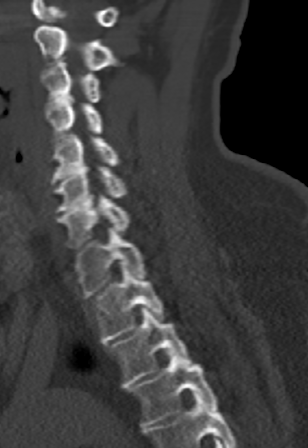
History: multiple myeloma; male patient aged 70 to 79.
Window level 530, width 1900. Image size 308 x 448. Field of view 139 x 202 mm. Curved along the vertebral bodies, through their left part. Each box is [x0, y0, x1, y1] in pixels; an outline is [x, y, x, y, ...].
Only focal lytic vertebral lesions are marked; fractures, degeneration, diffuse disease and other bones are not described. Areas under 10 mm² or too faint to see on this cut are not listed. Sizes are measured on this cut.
Spine CT, sagittal reformat, conventional image; low-dose, no contrast.
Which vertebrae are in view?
Vertebrae in view: C1 to T5.
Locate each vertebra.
C1: [31, 0, 117, 25]; C2: [33, 25, 115, 69]; C3: [40, 62, 100, 102]; C4: [45, 95, 102, 139]; C5: [51, 134, 117, 182]; C6: [53, 166, 126, 211]; C7: [57, 196, 128, 249]; T1: [75, 228, 145, 296]; T2: [96, 266, 163, 343]; T3: [109, 308, 191, 387]; T4: [129, 352, 217, 426]; T5: [142, 395, 235, 447]
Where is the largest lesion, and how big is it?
No focal lytic lesion is marked on this image.